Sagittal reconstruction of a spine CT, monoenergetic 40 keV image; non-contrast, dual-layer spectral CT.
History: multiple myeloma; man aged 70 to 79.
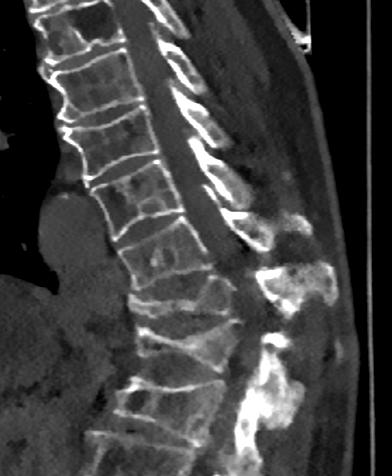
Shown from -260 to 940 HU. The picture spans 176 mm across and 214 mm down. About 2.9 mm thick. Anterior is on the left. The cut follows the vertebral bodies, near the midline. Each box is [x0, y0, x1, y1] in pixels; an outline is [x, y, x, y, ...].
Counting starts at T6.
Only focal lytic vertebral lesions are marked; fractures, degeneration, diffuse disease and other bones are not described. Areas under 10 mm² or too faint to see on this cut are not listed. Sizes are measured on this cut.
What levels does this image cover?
Levels shown: T6 to L3.
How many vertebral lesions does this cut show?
Nine focal osteolytic lesions.
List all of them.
- 24 mm focal osteolytic lesion, in 2 parts (size of the first), outline [99, 2, 105, 3, 110, 8, 116, 32, 106, 40, 101, 37, 85, 39, 78, 29, 72, 25, 72, 21, 66, 13, 71, 10, 93, 6] and outline [44, 19, 49, 19, 51, 30, 60, 33, 60, 40, 58, 42, 58, 45, 62, 49, 60, 54, 55, 53, 48, 45, 48, 35, 50, 31, 47, 30, 42, 23].
- 7 mm focal osteolytic lesion, at [68, 74, 79, 88].
- 28 mm focal osteolytic lesion, outline [125, 123, 128, 123, 130, 129, 136, 134, 130, 140, 127, 153, 117, 157, 109, 154, 104, 164, 98, 164, 90, 171, 87, 161, 90, 157, 90, 151, 95, 150, 96, 147, 91, 145, 84, 148, 81, 143, 87, 142, 93, 132, 99, 135, 103, 145, 108, 145, 112, 141, 123, 142, 130, 133, 125, 127].
- 20 mm focal osteolytic lesion, in 2 parts (size of the first), outline [108, 186, 113, 187, 116, 192, 120, 193, 125, 198, 125, 207, 128, 211, 136, 212, 135, 215, 129, 216, 118, 228, 105, 207, 103, 192] and [131, 179, 140, 189].
- 6 mm focal osteolytic lesion, at [146, 204, 159, 211].
- 9 mm focal osteolytic lesion, at [207, 342, 225, 355].
- 12 mm focal osteolytic lesion, in 2 parts (size of the first), [126, 390, 149, 412] and [159, 397, 170, 413].
- 7 mm focal osteolytic lesion, at [191, 419, 203, 429].
- Partly shown focal osteolytic lesion, outline [119, 446, 123, 449, 125, 461, 129, 466, 132, 466, 139, 459, 131, 455, 134, 453, 164, 453, 167, 458, 172, 459, 164, 460, 159, 466, 165, 471, 146, 470, 140, 475, 131, 475, 130, 472, 123, 472, 129, 472, 129, 470, 123, 470, 118, 466, 115, 468, 113, 475, 100, 475, 101, 471, 98, 465, 105, 452].